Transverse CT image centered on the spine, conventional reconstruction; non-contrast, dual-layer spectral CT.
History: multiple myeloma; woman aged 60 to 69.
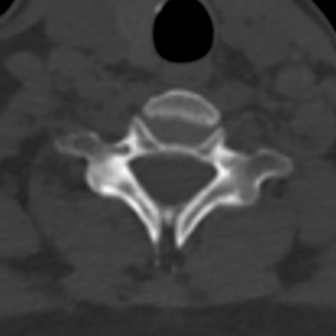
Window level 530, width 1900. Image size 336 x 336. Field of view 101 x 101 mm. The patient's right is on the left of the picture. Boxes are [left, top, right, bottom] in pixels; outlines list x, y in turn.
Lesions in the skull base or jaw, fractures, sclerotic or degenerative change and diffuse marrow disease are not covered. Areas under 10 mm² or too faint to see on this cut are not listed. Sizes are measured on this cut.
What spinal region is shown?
Cervical spine.
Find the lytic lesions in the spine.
No lytic lesion was outlined on this cut.